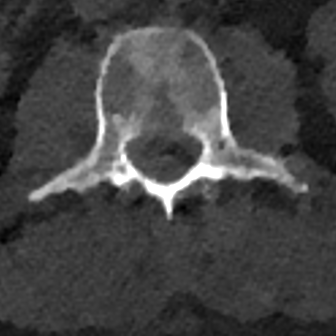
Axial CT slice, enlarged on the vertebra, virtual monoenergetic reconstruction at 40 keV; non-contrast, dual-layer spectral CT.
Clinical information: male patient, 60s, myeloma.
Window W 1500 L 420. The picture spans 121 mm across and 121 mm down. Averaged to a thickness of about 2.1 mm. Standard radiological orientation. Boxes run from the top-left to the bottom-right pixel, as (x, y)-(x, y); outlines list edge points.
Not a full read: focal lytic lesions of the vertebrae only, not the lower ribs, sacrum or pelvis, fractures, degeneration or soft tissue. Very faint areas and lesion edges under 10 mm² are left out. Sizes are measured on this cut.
The slice lies in the lumbar spine.
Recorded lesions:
- 19 x 11 mm focal lytic lesion, outline (162, 82) (166, 83) (166, 96) (174, 104) (175, 113) (182, 118) (182, 123) (173, 132) (166, 132) (158, 122) (152, 121) (149, 116) (152, 108) (159, 104) (156, 98) (156, 89).
- 10 x 7 mm focal lytic lesion, outline (187, 41) (192, 41) (198, 47) (200, 51) (198, 57) (207, 59) (203, 64) (195, 63) (196, 56) (190, 56) (186, 59) (179, 56) (183, 53).